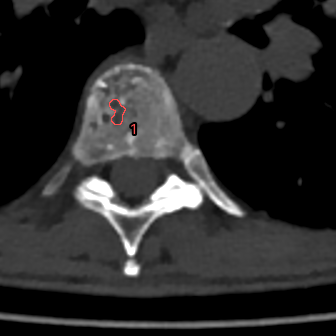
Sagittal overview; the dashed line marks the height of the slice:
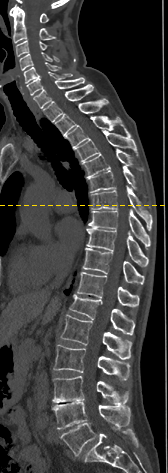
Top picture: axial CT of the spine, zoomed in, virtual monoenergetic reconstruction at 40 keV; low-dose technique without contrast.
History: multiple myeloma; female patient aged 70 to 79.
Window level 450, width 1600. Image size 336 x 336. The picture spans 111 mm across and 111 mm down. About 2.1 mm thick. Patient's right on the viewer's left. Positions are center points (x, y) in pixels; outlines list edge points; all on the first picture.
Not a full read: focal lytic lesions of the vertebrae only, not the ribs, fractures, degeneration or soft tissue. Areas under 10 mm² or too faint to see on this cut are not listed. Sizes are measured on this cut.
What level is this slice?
Levels in the slice: T7 and T8.
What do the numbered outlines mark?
1. Osteolytic lesion, 8 x 5 mm, at center (117, 111).